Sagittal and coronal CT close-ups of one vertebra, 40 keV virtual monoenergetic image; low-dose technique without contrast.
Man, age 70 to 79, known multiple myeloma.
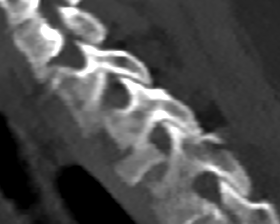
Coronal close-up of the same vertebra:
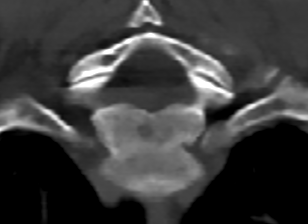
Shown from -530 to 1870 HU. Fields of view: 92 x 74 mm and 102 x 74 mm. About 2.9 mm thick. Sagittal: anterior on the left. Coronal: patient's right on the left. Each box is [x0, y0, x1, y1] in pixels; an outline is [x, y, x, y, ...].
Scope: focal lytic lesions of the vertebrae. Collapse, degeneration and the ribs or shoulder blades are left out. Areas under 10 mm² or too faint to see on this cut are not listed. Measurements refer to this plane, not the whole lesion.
The pictures show the cervical and thoracic spine.
Centered on C7. Neighbors in view: C5, C6, T1, T2 and T3.
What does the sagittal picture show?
- 5 mm osteolytic lesion, at [113, 56, 128, 66].
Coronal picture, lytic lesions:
5 mm osteolytic lesion, at [102, 55, 115, 64].
5 mm osteolytic lesion, at [137, 126, 151, 136].
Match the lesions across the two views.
The lesion at [113, 56, 128, 66] (sagittal) is the one at [102, 55, 115, 64] (coronal).